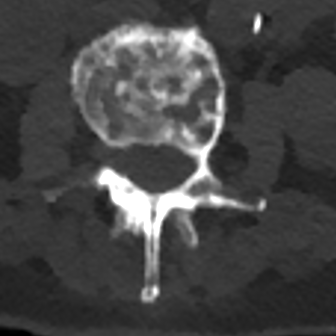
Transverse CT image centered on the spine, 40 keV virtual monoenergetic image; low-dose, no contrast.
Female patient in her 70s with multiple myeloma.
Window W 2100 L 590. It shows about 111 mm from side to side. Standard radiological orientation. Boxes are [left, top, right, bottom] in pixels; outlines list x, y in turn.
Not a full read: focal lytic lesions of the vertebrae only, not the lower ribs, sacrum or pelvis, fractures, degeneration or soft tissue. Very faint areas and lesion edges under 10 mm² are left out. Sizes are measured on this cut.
The slice lies in the lumbar spine.
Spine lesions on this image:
18 by 9 mm focal osteolytic lesion, seen as 2 separate areas, of which the first was measured, outline [112, 82, 114, 82, 114, 93, 123, 124, 123, 129, 113, 136, 109, 134, 109, 117, 103, 110, 103, 102, 99, 96, 94, 96, 89, 91, 89, 88, 94, 85, 106, 90] and [115, 63, 129, 79]. 21 by 10 mm focal osteolytic lesion, seen as 3 separate areas, of which the first was measured, outline [208, 78, 214, 78, 218, 83, 214, 109, 208, 109, 209, 102, 202, 98, 197, 103, 200, 114, 193, 121, 188, 123, 175, 121, 163, 114, 163, 108, 169, 105, 185, 107, 189, 102, 189, 97], [198, 125, 212, 141] and [137, 78, 147, 89].
Summary: two focal osteolytic lesions. The largest measures 21 by 10 mm.